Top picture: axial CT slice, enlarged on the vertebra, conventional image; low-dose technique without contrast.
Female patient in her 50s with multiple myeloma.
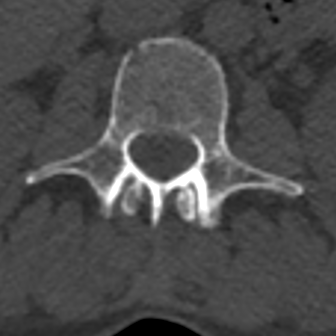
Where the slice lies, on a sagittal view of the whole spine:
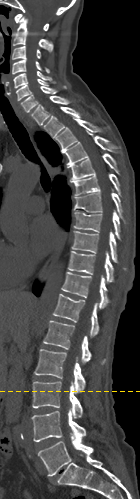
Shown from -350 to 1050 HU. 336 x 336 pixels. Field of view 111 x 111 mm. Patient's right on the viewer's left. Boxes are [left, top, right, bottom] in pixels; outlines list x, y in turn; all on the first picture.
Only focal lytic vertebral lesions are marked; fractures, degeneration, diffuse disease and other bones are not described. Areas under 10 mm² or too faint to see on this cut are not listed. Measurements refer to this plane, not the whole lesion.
The slice cuts parts of L2 and L3.
Recorded lesions:
- 10 x 7 mm focal osteolytic lesion, at [94, 148, 117, 179].
- 6 x 4 mm focal osteolytic lesion, at [130, 47, 142, 64].